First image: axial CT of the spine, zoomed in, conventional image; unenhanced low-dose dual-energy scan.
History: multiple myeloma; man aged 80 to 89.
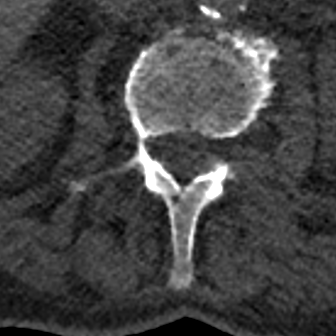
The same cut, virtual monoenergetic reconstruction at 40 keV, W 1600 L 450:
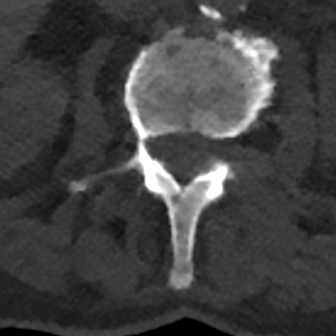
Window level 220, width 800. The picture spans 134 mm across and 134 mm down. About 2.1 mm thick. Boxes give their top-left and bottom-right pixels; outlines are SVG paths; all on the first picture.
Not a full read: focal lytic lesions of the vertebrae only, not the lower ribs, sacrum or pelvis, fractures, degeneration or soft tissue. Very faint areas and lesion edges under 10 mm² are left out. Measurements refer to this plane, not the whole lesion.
Lumbar spine.
This is L2.
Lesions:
No focal lytic lesion is marked on this image.